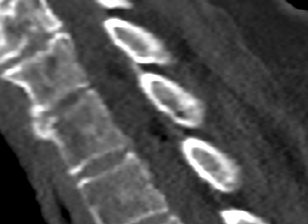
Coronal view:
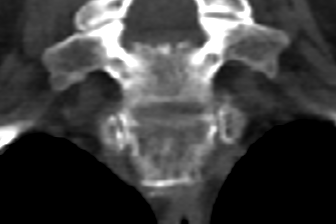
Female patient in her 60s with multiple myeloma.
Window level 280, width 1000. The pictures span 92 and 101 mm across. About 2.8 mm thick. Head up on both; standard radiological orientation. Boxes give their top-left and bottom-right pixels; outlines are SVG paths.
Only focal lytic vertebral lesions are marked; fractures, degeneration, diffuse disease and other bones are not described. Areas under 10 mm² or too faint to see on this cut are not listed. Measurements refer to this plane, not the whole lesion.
Spine CT, one level in sagittal and coronal reformats, conventional image; unenhanced low-dose dual-energy scan.
Region: cervical and thoracic spine.
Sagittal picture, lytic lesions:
5 by 2 mm lytic lesion, at x1=6 y1=26 x2=23 y2=34. 6 by 3 mm lytic lesion, at x1=46 y1=57 x2=57 y2=75. Lytic lesion, 11 by 6 mm, at x1=56 y1=119 x2=83 y2=150.
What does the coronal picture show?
Lytic lesion, 10 by 8 mm, at x1=170 y1=128 x2=200 y2=156.
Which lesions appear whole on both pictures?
Sagittal x1=56 y1=119 x2=83 y2=150 matches coronal x1=170 y1=128 x2=200 y2=156; AP 8 mm, transverse 9 mm, craniocaudal 9 mm.